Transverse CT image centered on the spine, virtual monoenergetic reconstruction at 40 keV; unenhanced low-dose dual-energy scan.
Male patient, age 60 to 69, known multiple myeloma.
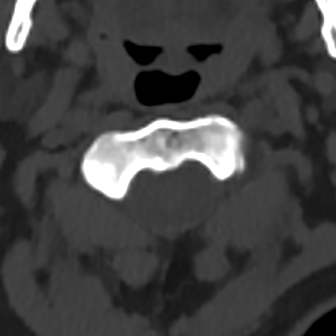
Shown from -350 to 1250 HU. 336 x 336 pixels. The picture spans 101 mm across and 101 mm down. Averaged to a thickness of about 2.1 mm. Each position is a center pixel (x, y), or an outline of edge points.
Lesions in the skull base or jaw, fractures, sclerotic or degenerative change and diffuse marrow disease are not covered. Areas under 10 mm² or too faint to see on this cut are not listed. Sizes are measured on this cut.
The slice passes through C2.
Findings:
No lytic lesion is recorded on this cut.